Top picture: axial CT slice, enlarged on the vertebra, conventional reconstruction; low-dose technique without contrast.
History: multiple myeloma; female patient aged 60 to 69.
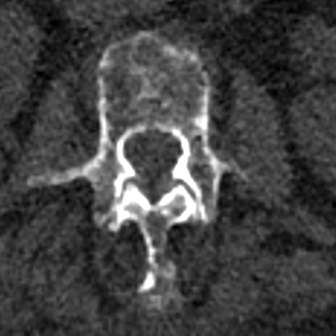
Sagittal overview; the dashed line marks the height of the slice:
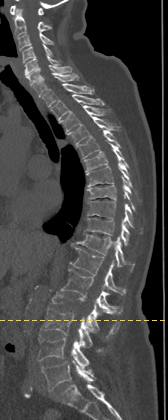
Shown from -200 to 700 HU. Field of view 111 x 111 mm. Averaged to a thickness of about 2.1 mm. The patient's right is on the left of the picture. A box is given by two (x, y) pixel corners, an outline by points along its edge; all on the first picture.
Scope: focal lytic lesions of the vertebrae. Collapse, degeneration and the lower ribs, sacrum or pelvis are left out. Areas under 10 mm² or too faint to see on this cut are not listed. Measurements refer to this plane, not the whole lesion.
The slice cuts parts of L2 and L3.
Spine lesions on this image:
21 mm focal lytic lesion, at (109, 69)-(131, 131).
Total: one focal lytic lesion.